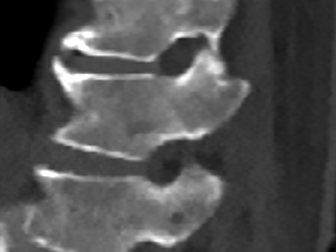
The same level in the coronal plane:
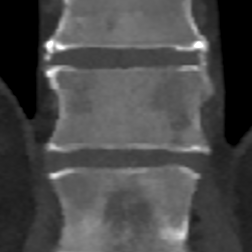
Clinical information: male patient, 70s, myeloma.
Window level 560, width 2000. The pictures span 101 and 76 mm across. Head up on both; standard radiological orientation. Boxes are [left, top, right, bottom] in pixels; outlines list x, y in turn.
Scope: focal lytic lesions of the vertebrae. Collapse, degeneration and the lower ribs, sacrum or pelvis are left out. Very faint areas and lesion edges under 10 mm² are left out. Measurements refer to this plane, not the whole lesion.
Two enlarged CT reformats of a vertebra, sagittal then coronal, virtual monoenergetic reconstruction at 40 keV; non-contrast, dual-layer spectral CT.
Thoracic and lumbar spine.
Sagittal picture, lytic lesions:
Osteolytic lesion, 8 mm, at [128, 123, 152, 135].
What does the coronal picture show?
6 mm osteolytic lesion, at [172, 114, 188, 130].
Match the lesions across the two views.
Sagittal [128, 123, 152, 135] matches coronal [172, 114, 188, 130]; AP 7 mm, transverse 5 mm, craniocaudal 5 mm.